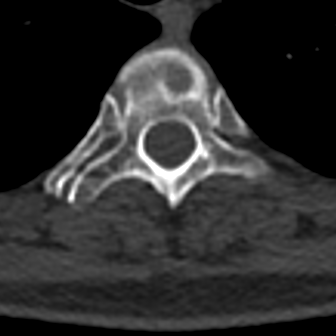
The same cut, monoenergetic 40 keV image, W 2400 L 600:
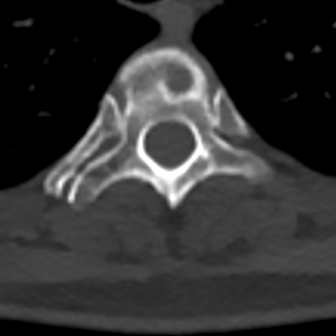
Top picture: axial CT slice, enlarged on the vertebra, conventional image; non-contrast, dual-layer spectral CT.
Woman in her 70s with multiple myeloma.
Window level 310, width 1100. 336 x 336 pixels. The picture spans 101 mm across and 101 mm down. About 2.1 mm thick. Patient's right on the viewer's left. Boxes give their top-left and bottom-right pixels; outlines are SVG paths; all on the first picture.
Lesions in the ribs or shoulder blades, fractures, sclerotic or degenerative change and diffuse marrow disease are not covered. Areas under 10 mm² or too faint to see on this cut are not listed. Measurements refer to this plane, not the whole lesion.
The slice lies in the thoracic spine.
Vertebra: x1=68 y1=51 x2=268 y2=205.
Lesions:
No lytic lesion is recorded on this cut.